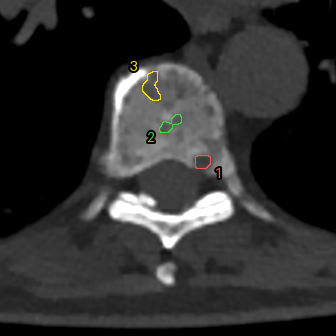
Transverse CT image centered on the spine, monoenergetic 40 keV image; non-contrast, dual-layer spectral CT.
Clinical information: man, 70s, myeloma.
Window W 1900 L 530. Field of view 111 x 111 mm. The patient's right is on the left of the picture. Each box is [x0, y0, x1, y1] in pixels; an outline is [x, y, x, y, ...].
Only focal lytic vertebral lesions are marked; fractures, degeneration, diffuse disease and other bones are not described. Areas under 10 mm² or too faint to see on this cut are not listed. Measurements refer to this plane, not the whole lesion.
Thoracic spine.
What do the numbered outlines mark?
1. 0.5 x 0.4 cm focal osteolytic lesion, at [196, 156, 209, 167].
2. 0.8 x 0.3 cm focal osteolytic lesion, at [160, 115, 180, 131].
3. Focal osteolytic lesion, 0.9 x 0.5 cm, at [143, 72, 159, 99].